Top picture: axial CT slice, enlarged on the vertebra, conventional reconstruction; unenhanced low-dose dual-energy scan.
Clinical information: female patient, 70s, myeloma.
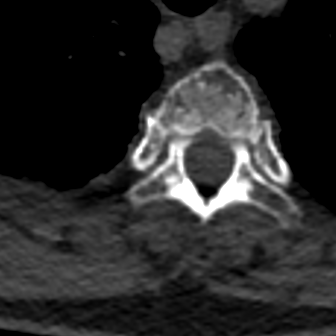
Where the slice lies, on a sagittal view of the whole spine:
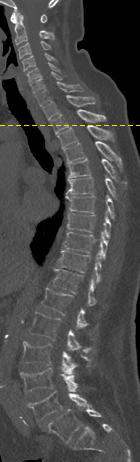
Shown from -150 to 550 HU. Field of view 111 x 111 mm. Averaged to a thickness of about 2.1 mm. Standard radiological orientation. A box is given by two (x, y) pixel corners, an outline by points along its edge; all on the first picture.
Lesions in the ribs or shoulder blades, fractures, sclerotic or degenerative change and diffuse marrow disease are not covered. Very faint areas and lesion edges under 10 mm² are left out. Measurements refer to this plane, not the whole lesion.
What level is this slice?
The slice cuts parts of T2 and T3.
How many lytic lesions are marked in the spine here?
One focal osteolytic lesion.
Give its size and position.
- Focal osteolytic lesion, 13 by 6 mm, at (202, 71)-(238, 92); attenuation near 10 HU.